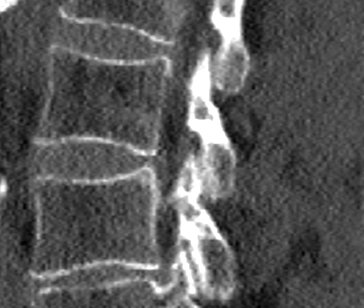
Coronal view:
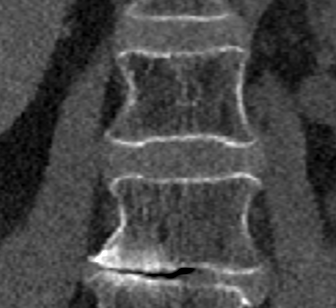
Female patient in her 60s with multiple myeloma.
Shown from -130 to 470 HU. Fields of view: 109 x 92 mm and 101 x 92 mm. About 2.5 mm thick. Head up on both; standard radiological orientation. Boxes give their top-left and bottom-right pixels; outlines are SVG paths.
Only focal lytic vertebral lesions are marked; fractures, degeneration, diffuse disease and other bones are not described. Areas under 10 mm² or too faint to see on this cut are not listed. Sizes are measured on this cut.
Sagittal and coronal CT close-ups of one vertebra, virtual monoenergetic reconstruction at 120 keV; non-contrast, dual-layer spectral CT.
The pictures show the lumbar spine.
The pictures are centered on L2. Also in view: L1, L3 and L4.
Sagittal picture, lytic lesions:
- 11 x 6 mm focal osteolytic lesion, at x1=66 y1=68 x2=87 y2=102.
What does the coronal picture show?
- 19 x 12 mm focal osteolytic lesion, at x1=137 y1=60 x2=175 y2=123.
- 10 x 5 mm focal osteolytic lesion, at x1=200 y1=66 x2=217 y2=99.
- 6 x 3 mm focal osteolytic lesion, at x1=124 y1=190 x2=134 y2=211.
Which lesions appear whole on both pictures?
The lesion at x1=66 y1=68 x2=87 y2=102 (sagittal) is the one at x1=200 y1=66 x2=217 y2=99 (coronal): 6 mm front to back, 5 mm side to side, 10 mm tall.